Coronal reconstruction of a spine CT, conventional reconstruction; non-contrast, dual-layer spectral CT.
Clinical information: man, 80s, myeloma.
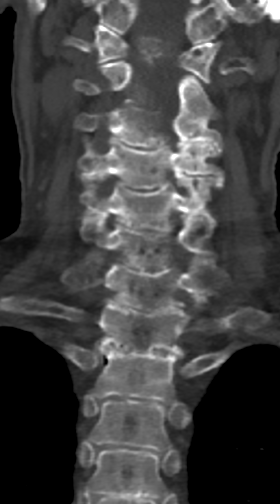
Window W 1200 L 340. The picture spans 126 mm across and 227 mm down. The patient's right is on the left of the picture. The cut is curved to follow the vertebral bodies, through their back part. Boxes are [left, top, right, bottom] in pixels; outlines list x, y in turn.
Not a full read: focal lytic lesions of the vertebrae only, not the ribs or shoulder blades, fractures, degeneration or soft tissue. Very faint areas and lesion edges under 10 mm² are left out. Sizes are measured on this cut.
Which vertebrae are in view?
Vertebrae in view: C1 to T5.
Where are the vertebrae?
C1: [64, 25, 252, 82]; C2: [73, 62, 217, 119]; C3: [73, 100, 222, 149]; C4: [77, 137, 223, 188]; C5: [79, 177, 222, 228]; C6: [79, 214, 215, 269]; C7: [62, 256, 228, 308]; T1: [99, 296, 204, 351]; T2: [95, 352, 180, 400]; T3: [90, 400, 167, 449]; T4: [88, 450, 164, 497]; T5: [95, 496, 155, 503]
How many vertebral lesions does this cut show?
No lytic lesion is recorded on this cut.